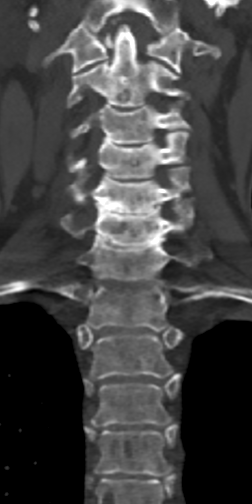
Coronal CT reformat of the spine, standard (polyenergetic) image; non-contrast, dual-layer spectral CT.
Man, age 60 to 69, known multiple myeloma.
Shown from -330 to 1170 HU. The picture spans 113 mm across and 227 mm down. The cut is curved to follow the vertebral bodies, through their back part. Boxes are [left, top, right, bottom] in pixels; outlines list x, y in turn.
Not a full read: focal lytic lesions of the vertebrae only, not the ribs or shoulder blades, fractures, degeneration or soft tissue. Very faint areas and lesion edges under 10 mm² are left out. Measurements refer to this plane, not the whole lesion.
The image shows C1 to T5.
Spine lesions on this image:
| Finding | Size | Location |
|---|---|---|
| focal osteolytic lesion | 8 x 3 mm | [124, 441, 131, 457] |
| focal osteolytic lesion | partly visible | [103, 492, 114, 503] |